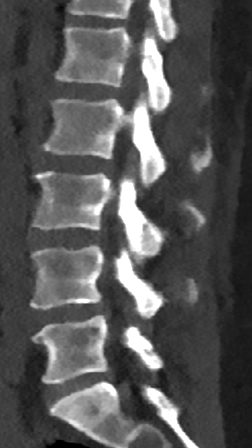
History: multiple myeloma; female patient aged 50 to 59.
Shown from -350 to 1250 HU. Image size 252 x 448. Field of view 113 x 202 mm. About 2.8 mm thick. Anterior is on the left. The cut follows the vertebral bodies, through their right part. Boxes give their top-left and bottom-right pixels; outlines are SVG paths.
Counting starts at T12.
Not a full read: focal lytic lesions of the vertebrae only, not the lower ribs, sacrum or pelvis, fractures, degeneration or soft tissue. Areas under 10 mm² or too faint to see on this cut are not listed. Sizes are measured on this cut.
Spine CT, sagittal reformat, 40 keV virtual monoenergetic image; non-contrast, dual-layer spectral CT.
The image shows T12 to L5.
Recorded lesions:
No lytic lesion was outlined on this cut.